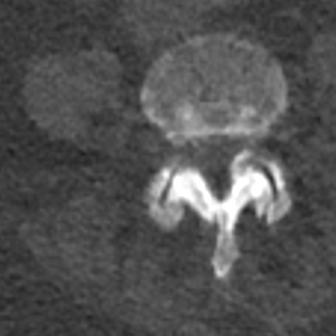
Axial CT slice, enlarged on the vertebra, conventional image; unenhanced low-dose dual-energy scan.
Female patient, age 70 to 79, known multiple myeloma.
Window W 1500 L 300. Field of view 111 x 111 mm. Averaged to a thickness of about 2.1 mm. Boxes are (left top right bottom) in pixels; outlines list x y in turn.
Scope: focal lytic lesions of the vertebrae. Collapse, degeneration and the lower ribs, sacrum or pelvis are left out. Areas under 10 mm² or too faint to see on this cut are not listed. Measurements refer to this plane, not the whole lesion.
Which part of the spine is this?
The slice lies in the lumbar spine.
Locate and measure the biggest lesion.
No lytic lesion is recorded on this cut.